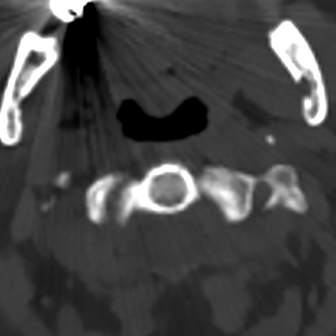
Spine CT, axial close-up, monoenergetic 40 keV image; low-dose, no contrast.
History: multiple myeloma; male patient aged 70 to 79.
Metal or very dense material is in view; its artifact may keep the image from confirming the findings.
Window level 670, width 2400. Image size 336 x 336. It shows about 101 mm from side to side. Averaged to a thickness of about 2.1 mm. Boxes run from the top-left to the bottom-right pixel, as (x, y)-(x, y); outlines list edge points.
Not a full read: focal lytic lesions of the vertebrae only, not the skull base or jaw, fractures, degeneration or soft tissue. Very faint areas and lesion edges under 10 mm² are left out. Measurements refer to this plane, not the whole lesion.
Levels in the slice: C1 and C2.
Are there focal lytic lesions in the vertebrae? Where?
No lytic lesion is recorded on this cut.